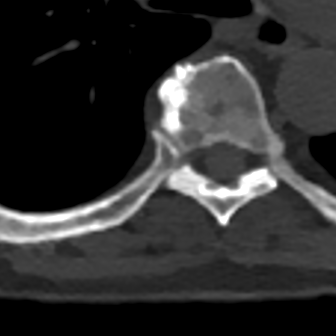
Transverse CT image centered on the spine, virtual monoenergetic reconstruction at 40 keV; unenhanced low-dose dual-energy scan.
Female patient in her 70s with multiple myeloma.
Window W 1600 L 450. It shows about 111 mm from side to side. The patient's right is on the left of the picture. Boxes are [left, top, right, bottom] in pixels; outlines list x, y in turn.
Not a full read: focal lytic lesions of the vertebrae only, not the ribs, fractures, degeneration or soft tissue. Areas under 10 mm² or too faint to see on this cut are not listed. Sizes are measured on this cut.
Region: thoracic spine.
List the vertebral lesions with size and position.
| Finding | Size | Location |
|---|---|---|
| focal lytic lesion | 0.8 x 0.5 cm | [179, 129, 204, 144] |